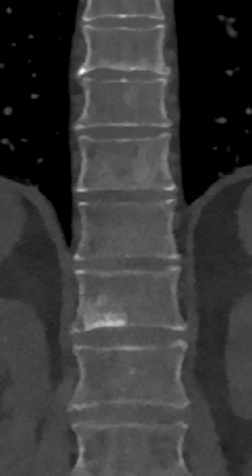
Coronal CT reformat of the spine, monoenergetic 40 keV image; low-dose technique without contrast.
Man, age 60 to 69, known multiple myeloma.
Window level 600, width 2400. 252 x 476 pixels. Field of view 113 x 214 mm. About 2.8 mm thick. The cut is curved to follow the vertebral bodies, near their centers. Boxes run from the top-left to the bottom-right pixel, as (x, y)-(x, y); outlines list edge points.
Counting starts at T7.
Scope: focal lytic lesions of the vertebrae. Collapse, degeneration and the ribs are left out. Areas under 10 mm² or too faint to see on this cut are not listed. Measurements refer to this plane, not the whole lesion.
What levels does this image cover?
Levels shown: T7 to L2.
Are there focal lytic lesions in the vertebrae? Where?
- 7 by 4 mm lytic lesion, at (87, 144)-(96, 158).
- Partly shown lytic lesion, at (87, 469)-(101, 475).
- 7 by 4 mm lytic lesion, at (96, 429)-(105, 444).
- 14 by 7 mm lytic lesion, at (148, 437)-(176, 452).